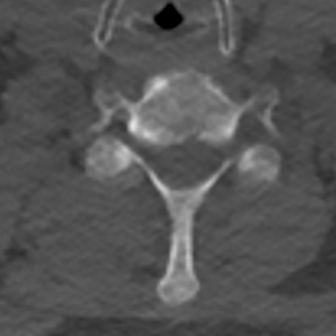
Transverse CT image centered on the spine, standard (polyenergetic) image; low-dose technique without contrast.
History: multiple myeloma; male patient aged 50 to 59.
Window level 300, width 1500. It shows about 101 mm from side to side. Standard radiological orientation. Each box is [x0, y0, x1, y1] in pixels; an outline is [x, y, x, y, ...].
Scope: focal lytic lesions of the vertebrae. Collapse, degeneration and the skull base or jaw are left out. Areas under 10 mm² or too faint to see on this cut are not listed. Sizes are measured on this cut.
Region: cervical spine.
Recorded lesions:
No focal lytic lesion is marked on this image.